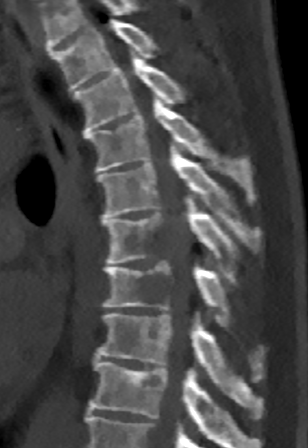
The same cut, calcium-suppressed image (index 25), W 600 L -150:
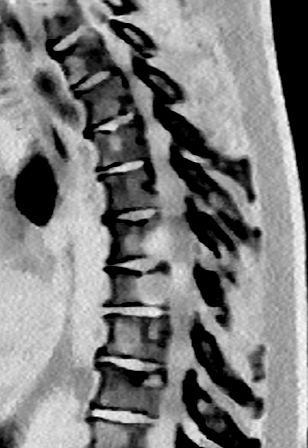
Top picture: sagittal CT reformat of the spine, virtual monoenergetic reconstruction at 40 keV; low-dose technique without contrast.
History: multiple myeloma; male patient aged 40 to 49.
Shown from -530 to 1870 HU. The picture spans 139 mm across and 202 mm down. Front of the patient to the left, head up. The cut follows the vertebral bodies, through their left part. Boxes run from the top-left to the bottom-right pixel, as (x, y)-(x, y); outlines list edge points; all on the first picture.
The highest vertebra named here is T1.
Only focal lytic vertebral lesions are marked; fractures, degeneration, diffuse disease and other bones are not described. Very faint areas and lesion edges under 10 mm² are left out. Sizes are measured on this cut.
The image shows T1 to T10.
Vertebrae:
T1: (38, 0)-(136, 47)
T2: (49, 20)-(154, 88)
T3: (73, 57)-(184, 132)
T4: (88, 100)-(254, 203)
T5: (99, 147)-(259, 247)
T6: (103, 199)-(236, 279)
T7: (103, 261)-(263, 379)
T8: (96, 313)-(263, 418)
T9: (88, 363)-(260, 447)
T10: (86, 417)-(202, 447)
Lesions:
- 8 x 5 mm osteolytic lesion, at (66, 56)-(84, 66).
- 6 x 3 mm osteolytic lesion, at (112, 139)-(119, 149).
- 8 x 6 mm osteolytic lesion, at (126, 178)-(139, 194).
- 17 x 9 mm osteolytic lesion, in 2 parts (size of the first), (144, 224)-(167, 256) and (125, 227)-(139, 251).
- 17 x 14 mm osteolytic lesion, at (136, 273)-(169, 303).
- 5 x 3 mm osteolytic lesion, at (149, 327)-(156, 338).
- 8 x 5 mm osteolytic lesion, at (142, 375)-(158, 386).
- Partly shown osteolytic lesion, at (146, 427)-(156, 447).